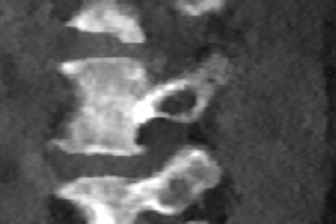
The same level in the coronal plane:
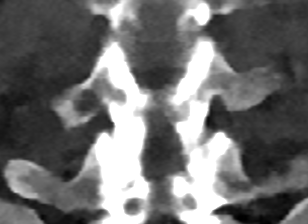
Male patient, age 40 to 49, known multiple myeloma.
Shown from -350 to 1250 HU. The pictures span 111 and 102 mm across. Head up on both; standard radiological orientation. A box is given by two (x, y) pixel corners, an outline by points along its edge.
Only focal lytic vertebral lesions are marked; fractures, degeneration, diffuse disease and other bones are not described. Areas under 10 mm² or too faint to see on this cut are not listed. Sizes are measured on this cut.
Spine CT, one level in sagittal and coronal reformats, 40 keV virtual monoenergetic image; unenhanced low-dose dual-energy scan.
The pictures show the lumbar spine.
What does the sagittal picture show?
Lytic lesion, 12 x 6 mm, at (161, 92)-(195, 114).
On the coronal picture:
8 x 5 mm lytic lesion, at (77, 91)-(96, 110). Lytic lesion, 8 x 3 mm, at (228, 182)-(252, 190).
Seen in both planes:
Sagittal (161, 92)-(195, 114) matches coronal (77, 91)-(96, 110); AP 11 mm, transverse 6 mm, craniocaudal 7 mm.